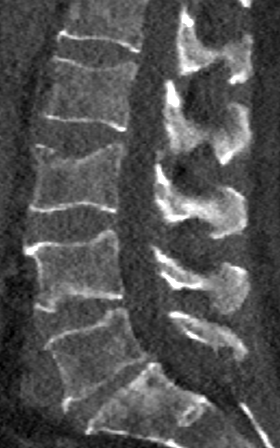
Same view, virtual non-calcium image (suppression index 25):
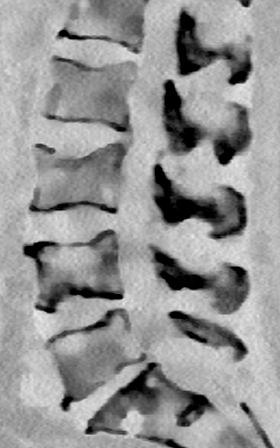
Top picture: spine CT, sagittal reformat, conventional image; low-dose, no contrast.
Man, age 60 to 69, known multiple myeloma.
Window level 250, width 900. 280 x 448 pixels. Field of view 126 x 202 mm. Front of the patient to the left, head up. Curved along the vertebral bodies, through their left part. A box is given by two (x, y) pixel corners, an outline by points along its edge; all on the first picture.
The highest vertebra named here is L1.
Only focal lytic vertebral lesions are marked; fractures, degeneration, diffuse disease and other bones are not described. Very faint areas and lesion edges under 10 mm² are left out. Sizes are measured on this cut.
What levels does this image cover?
Levels shown: L1 to L5.
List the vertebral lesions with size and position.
Partly shown focal osteolytic lesion, at (77, 0)-(88, 9).
0.7 x 0.5 cm focal osteolytic lesion, at (55, 103)-(67, 117).
0.8 x 0.6 cm focal osteolytic lesion, at (49, 169)-(65, 183).
0.8 x 0.5 cm focal osteolytic lesion, at (101, 188)-(113, 203).
1.8 x 0.8 cm focal osteolytic lesion, at (50, 247)-(88, 265); about 90 HU inside.
1.4 x 0.8 cm focal osteolytic lesion, in 2 parts (size of the first), (60, 334)-(88, 353) and (125, 338)-(140, 357); about 50 HU inside.